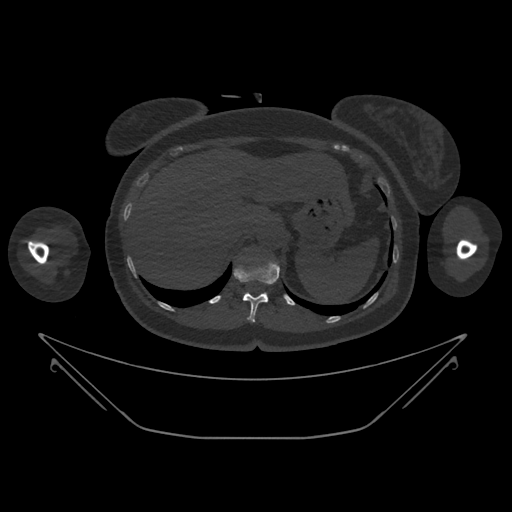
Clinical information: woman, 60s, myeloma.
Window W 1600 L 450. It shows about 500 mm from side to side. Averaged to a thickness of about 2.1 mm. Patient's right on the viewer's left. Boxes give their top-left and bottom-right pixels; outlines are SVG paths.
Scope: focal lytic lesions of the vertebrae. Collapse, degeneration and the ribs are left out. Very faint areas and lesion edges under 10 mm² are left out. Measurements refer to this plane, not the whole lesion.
Transverse CT image of the body, conventional image; unenhanced low-dose dual-energy scan.
The slice lies in the thoracic spine.
The slice passes through T12.
Lesions:
No lytic lesion is recorded on this cut.